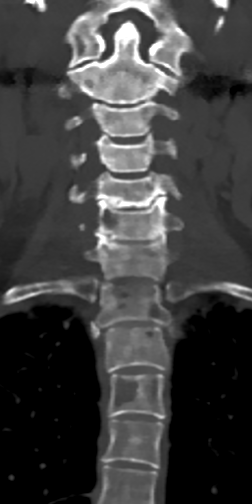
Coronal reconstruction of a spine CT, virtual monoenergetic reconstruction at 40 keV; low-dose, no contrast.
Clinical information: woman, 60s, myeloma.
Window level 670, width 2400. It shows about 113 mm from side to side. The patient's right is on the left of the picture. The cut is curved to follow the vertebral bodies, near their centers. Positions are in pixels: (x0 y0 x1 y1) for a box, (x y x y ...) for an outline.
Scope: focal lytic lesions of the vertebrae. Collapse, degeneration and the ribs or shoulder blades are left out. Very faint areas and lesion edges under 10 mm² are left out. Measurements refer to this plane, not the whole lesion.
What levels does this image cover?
Levels shown: C1 to T5.
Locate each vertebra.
C1: (67 15 192 76); C2: (58 21 179 103); C3: (65 101 179 137); C4: (71 134 175 171); C5: (69 172 179 206); C6: (79 197 183 239); C7: (87 235 169 279); T1: (97 283 170 326); T2: (104 327 170 370); T3: (108 375 165 418); T4: (102 420 163 467); T5: (97 465 157 503)
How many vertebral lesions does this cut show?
Five osteolytic lesions.
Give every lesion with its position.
Osteolytic lesion, 9 x 7 mm, at (102 210 116 227).
Osteolytic lesion, 7 x 4 mm, at (115 288 128 297).
Osteolytic lesion, 6 x 5 mm, at (149 305 159 317).
Osteolytic lesion, 14 x 9 mm, at (115 379 137 405).
Osteolytic lesion, 10 x 3 mm, at (150 380 157 401).